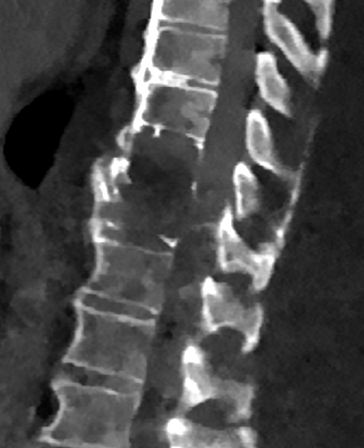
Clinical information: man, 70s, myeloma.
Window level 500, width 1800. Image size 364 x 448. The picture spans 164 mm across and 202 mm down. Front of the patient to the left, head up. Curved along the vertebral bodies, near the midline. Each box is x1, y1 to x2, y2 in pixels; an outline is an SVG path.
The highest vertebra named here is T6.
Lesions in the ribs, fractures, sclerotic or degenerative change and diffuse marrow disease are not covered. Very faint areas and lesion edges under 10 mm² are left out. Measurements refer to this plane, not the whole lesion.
Sagittal reconstruction of a spine CT, monoenergetic 40 keV image; unenhanced low-dose dual-energy scan.
The image shows T6 to L2.
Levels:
T6: x1=305 y1=0 x2=330 y2=36; T7: x1=149 y1=0 x2=328 y2=74; T8: x1=131 y1=27 x2=286 y2=112; T9: x1=131 y1=78 x2=299 y2=200; T10: x1=105 y1=130 x2=291 y2=244; T11: x1=89 y1=159 x2=279 y2=289; T12: x1=81 y1=224 x2=263 y2=351; L1: x1=62 y1=299 x2=252 y2=418; L2: x1=40 y1=379 x2=256 y2=447
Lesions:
| Label | Size on this cut | Position |
|---|---|---|
| focal lytic lesion | 16 x 9 mm | x1=155 y1=31 x2=175 y2=66 |
| focal lytic lesion | 17 x 7 mm | outline M164 87L169 88L165 93L167 100L161 105L158 116L154 119H149L151 115V99Z |
| focal lytic lesion | 48 x 32 mm | outline M137 137L190 143L198 152L189 169L191 192L184 201L177 236L153 233L146 218L132 220L125 215L131 204L123 200L120 189L132 182L128 172Z |
| focal lytic lesion | 12 x 9 mm | x1=121 y1=278 x2=145 y2=300 |